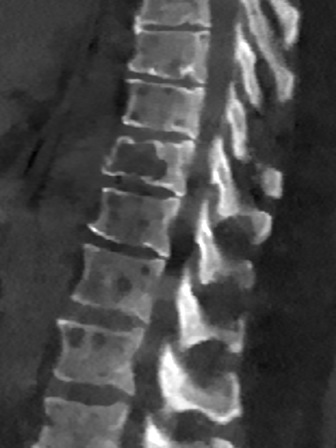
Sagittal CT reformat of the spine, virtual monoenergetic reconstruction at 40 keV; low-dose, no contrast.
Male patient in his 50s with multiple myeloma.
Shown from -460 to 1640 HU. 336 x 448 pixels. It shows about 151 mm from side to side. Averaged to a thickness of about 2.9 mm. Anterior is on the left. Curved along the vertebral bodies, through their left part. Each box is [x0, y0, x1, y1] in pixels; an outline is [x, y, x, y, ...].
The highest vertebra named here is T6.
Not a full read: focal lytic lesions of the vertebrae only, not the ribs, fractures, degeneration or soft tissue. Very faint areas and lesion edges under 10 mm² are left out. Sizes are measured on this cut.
Levels shown: T6 to L2.
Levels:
T6: [269, 0, 298, 41]; T7: [135, 0, 292, 94]; T8: [128, 27, 262, 107]; T9: [122, 80, 281, 196]; T10: [102, 137, 270, 240]; T11: [89, 188, 253, 287]; T12: [72, 244, 244, 352]; L1: [54, 319, 240, 423]; L2: [33, 398, 233, 447]
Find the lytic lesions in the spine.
Focal osteolytic lesion, partly shown, at [183, 0, 197, 7]. Focal osteolytic lesion, 2.5 x 1.5 cm, outline [121, 144, 132, 146, 151, 144, 155, 150, 155, 155, 166, 163, 165, 173, 160, 178, 154, 178, 146, 174, 138, 175, 133, 172, 113, 170, 113, 163, 117, 160, 117, 149]. Focal osteolytic lesion, 1.3 x 0.6 cm, at [105, 197, 120, 226]. Focal osteolytic lesion, 0.8 x 0.7 cm, at [117, 276, 131, 294]. 0.4 x 0.3 cm focal osteolytic lesion, at [141, 267, 149, 274]. 0.9 x 0.8 cm focal osteolytic lesion, at [66, 328, 84, 347]. 0.8 x 0.6 cm focal osteolytic lesion, at [92, 332, 105, 348].
Summary: seven focal osteolytic lesions.